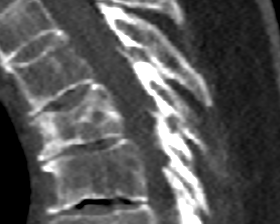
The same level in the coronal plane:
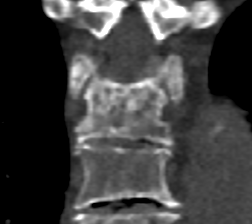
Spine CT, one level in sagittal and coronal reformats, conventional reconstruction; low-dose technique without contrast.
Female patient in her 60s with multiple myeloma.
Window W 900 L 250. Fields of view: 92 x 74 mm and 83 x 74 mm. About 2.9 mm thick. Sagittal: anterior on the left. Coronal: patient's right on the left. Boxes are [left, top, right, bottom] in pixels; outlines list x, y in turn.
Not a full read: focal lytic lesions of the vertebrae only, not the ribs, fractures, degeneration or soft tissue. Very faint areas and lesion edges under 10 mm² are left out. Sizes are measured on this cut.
Thoracic spine.
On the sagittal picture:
Osteolytic lesion, partly visible, at [0, 23, 13, 49]. Osteolytic lesion, 5 by 4 mm, at [67, 35, 78, 47]. Osteolytic lesion, 14 by 7 mm, outline [94, 111, 100, 112, 100, 119, 94, 126, 99, 132, 74, 133, 70, 137, 65, 135, 64, 127, 82, 128, 85, 123, 92, 121]. Osteolytic lesion, 14 by 10 mm, outline [108, 162, 131, 173, 132, 179, 128, 185, 117, 185, 114, 190, 106, 187, 102, 192, 97, 192, 93, 188, 93, 183, 105, 184, 107, 182].
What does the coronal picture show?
12 by 9 mm osteolytic lesion, outline [146, 103, 150, 105, 150, 108, 144, 113, 143, 118, 152, 120, 156, 126, 163, 127, 163, 131, 133, 131, 134, 127, 144, 128, 148, 124, 146, 121, 137, 122, 133, 118, 133, 114].
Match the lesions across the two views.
Sagittal [64, 111, 100, 137] matches coronal [133, 103, 164, 131]; AP 12 mm, transverse 10 mm, craniocaudal 9 mm.